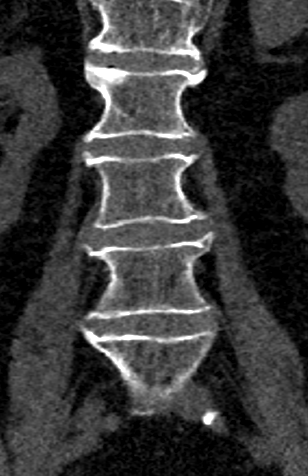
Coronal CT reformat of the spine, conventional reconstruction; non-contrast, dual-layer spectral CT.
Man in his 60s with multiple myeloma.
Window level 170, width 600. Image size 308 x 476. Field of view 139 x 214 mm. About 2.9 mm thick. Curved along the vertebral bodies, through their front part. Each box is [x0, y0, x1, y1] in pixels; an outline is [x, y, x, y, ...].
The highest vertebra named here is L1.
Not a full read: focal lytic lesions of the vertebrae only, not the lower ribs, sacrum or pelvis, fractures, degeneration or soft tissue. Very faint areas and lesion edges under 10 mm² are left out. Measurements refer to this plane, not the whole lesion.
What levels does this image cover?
Levels shown: L1 to L5.
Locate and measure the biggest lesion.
- Osteolytic lesion, partly visible, outline [114, 0, 171, 0, 179, 3, 181, 20, 174, 24, 177, 28, 174, 42, 171, 43, 171, 30, 158, 10, 152, 16, 152, 45, 146, 46, 141, 41, 138, 45, 134, 44, 130, 39, 134, 32, 130, 27, 125, 35, 119, 34, 117, 27, 110, 21, 110, 7].